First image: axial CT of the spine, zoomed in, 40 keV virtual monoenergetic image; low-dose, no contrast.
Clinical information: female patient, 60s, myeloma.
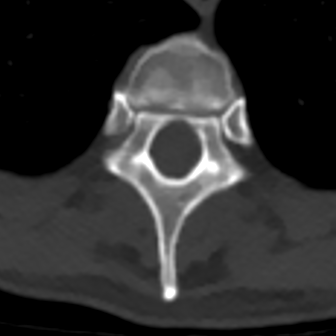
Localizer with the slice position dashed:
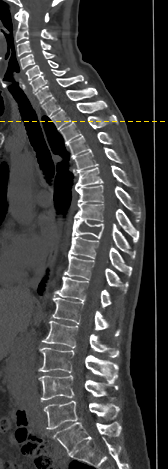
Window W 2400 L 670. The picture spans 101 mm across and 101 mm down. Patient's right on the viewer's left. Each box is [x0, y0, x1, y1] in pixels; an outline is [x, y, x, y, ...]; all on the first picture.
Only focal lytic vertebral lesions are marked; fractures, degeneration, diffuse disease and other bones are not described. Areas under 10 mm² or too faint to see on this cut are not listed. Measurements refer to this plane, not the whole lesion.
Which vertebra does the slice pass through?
The slice cuts parts of T2 and T3.
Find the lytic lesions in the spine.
No focal lytic lesion is marked on this image.